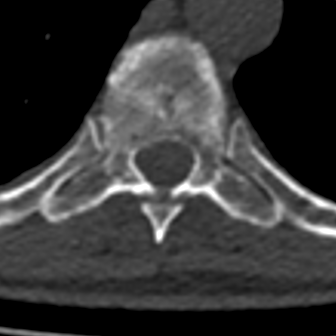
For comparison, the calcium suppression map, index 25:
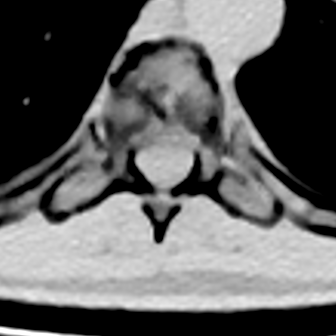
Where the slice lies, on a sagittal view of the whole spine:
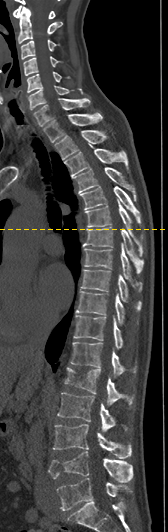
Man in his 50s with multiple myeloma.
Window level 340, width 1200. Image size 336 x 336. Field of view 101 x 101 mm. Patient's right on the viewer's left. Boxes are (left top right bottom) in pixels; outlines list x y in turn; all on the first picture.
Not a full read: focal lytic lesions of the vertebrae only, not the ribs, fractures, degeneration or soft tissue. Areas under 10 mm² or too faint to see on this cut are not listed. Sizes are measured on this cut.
Top picture: axial CT of the spine, zoomed in, conventional reconstruction; unenhanced low-dose dual-energy scan.
Levels in the slice: T6 and T7.
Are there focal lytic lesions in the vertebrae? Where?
7 x 3 mm focal osteolytic lesion, at (178 128 198 144).
In all, one focal osteolytic lesion on this image.